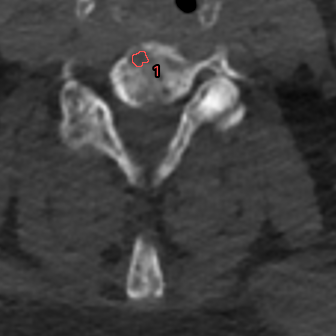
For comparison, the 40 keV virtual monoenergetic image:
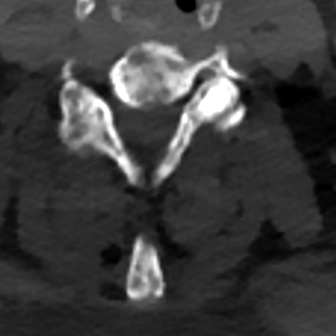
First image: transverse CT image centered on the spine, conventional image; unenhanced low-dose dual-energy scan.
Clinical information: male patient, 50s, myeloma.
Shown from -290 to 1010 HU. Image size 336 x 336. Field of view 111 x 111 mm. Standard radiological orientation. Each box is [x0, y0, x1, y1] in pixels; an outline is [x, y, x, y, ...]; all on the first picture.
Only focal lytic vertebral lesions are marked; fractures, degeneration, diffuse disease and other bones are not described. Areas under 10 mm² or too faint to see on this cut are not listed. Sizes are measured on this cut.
Cervical spine.
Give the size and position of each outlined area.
1. 5 x 4 mm lytic lesion, at [133, 52, 147, 65].